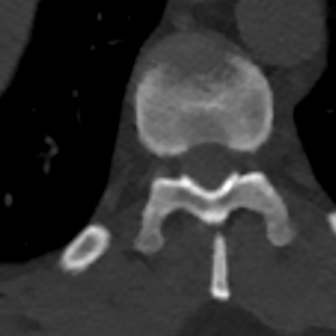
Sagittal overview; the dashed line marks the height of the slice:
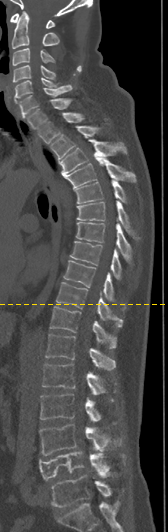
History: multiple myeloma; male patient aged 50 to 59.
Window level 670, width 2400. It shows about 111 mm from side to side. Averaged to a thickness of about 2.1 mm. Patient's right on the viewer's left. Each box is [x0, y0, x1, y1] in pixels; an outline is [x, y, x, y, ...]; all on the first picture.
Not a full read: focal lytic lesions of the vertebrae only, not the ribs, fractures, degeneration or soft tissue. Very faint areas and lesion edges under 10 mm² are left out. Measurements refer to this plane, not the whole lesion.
First image: axial CT slice, enlarged on the vertebra, monoenergetic 40 keV image; unenhanced low-dose dual-energy scan.
The slice cuts parts of T9 and T10.
The vertebra's cross-section is at [137, 60, 293, 251].
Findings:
No focal lytic lesion is marked on this image.